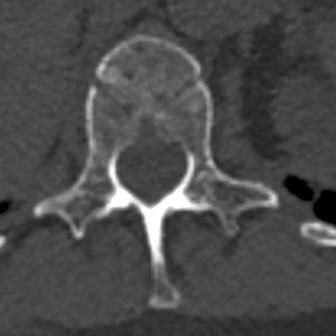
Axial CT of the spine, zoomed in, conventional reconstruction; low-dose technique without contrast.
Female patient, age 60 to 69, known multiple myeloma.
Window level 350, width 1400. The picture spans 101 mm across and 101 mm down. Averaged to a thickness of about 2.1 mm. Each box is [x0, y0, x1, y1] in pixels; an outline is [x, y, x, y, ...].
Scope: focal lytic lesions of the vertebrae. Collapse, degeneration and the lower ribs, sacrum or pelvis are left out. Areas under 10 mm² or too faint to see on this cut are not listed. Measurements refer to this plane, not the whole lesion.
Lumbar spine.
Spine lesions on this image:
Lytic lesion, 7 x 3 mm, at [101, 129, 111, 150].
Total: one lytic lesion.